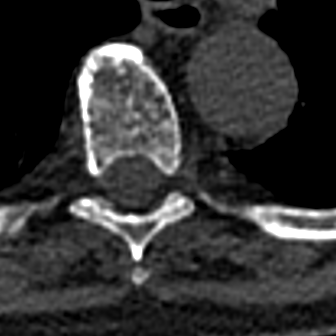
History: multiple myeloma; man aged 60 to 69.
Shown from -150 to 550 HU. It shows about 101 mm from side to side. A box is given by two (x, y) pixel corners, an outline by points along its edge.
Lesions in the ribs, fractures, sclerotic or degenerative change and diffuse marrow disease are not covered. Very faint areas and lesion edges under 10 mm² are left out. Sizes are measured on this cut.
Axial CT slice, enlarged on the vertebra, standard (polyenergetic) image; low-dose technique without contrast.
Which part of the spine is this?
The slice lies in the thoracic spine.
Vertebra: (70, 43)-(193, 259).
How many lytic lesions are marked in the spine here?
One focal osteolytic lesion.
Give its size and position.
13 x 7 mm focal osteolytic lesion, at (94, 69)-(134, 94).